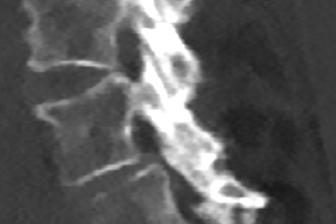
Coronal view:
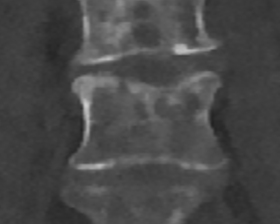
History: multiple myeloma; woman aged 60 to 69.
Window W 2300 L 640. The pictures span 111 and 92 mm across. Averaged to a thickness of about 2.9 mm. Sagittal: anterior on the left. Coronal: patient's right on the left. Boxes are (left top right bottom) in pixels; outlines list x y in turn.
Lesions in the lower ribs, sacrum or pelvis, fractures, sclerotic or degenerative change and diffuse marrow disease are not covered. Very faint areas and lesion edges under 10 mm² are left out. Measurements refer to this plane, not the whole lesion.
Sagittal and coronal CT close-ups of one vertebra, virtual monoenergetic reconstruction at 40 keV; low-dose technique without contrast.
Region: lumbar spine.
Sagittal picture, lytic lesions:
- Lytic lesion, partly visible, outline (59 0 66 6 74 4 92 31 92 46 85 58 68 56 69 48 66 40 72 35 70 29 62 31 53 24 45 28 39 25 42 15 49 12).
- Lytic lesion, 26 x 21 mm, outline (115 88 121 89 124 95 124 113 117 127 107 127 107 138 112 142 112 146 106 158 96 152 95 141 90 137 90 127 93 123 91 115 62 122 49 114 54 109 63 112 72 105 94 102).
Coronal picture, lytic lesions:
- Lytic lesion, partly visible, seen as 3 separate areas, (175 0 198 44), (134 24 159 47) and (134 4 153 18).
- Lytic lesion, 19 x 9 mm, at (89 90 116 147).
- Lytic lesion, 6 x 3 mm, at (134 101 147 119).
- Lytic lesion, 8 x 6 mm, at (180 94 201 118).
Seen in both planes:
Sagittal (49 88 124 158) matches coronal (89 90 116 147); AP 25 mm, transverse 9 mm, craniocaudal 23 mm.